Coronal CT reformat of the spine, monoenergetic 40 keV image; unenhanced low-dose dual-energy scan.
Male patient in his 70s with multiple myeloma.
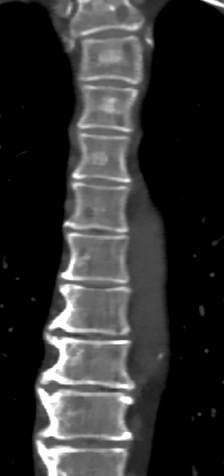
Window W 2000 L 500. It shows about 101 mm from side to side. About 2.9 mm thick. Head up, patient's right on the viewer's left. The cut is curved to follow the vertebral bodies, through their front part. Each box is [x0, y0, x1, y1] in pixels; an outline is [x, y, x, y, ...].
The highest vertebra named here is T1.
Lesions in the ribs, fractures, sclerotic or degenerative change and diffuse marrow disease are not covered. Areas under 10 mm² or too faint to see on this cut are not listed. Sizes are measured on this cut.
Vertebrae in view: T1 to T10.
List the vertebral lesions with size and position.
- 0.8 x 0.6 cm focal lytic lesion, at [116, 5, 128, 20].
- 0.5 x 0.2 cm focal lytic lesion, at [86, 208, 91, 217].